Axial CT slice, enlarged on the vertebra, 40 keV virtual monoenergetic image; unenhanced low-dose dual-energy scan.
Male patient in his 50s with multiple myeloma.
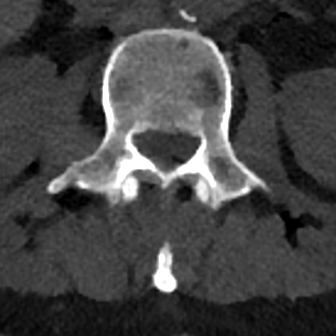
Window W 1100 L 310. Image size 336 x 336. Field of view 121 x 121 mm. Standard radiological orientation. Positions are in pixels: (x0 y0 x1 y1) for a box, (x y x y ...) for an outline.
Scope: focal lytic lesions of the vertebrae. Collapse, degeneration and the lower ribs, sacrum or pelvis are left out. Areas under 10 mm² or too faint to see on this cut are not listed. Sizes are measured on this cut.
Lumbar spine.
Levels in the slice: L1 and L2.
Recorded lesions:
[{"label": "focal lytic lesion", "size": "0.5 x 0.3 cm", "location": "(177 40 188 49)"},
{"label": "focal lytic lesion", "size": "1.3 x 0.7 cm", "location": "(199 71 222 104)"}]